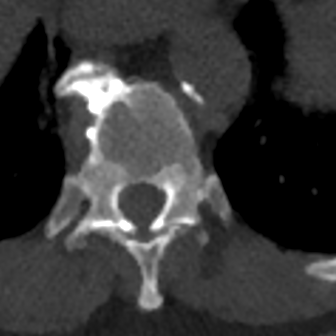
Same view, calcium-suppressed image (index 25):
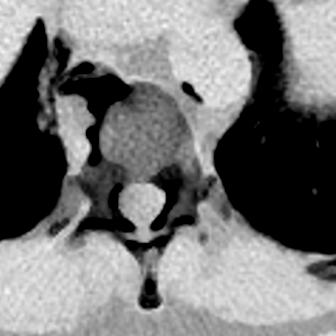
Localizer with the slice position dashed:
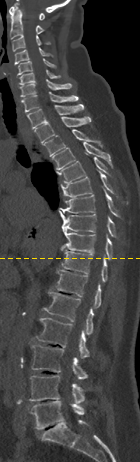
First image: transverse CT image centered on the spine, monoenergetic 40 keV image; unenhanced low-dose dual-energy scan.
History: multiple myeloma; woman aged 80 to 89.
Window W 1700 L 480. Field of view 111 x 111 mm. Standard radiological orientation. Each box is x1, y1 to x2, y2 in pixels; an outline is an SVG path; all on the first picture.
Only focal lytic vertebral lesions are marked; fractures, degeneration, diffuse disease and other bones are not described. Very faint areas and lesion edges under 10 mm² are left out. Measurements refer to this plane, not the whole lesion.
The slice cuts parts of T10 and T11.
The vertebra's cross-section is at x1=59 y1=62 x2=204 y2=247.
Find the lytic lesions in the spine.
No focal lytic lesion is marked on this image.